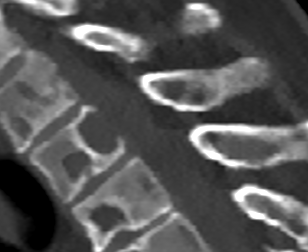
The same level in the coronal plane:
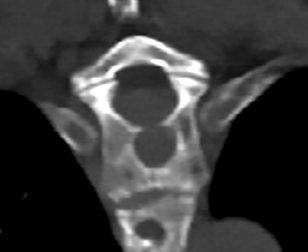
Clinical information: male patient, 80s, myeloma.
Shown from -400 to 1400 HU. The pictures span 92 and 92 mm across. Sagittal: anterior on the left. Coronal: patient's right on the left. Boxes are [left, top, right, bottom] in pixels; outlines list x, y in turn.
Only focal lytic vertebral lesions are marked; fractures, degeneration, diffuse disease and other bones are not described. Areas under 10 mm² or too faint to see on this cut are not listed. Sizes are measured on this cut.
Spine CT, one level in sagittal and coronal reformats, monoenergetic 40 keV image; non-contrast, dual-layer spectral CT.
Thoracic spine.
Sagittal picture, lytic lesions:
Focal osteolytic lesion, 11 x 4 mm, outline [19, 81, 25, 82, 41, 97, 47, 99, 48, 103, 44, 106, 25, 97, 17, 89]. Focal osteolytic lesion, 6 x 3 mm, at [17, 118, 29, 136]. Focal osteolytic lesion, 9 x 7 mm, at [62, 151, 89, 180]. Focal osteolytic lesion, 13 x 10 mm, at [79, 113, 117, 152]. Focal osteolytic lesion, 11 x 8 mm, at [89, 204, 124, 230].
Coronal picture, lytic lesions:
14 x 12 mm focal osteolytic lesion, at [135, 126, 176, 167]. Focal osteolytic lesion, 5 x 3 mm, at [180, 122, 189, 138]. Focal osteolytic lesion, 10 x 7 mm, at [135, 218, 166, 242].
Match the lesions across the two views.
Sagittal [79, 113, 117, 152] matches coronal [135, 126, 176, 167].
Sagittal [89, 204, 124, 230] matches coronal [135, 218, 166, 242].